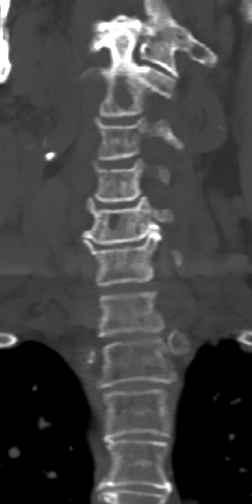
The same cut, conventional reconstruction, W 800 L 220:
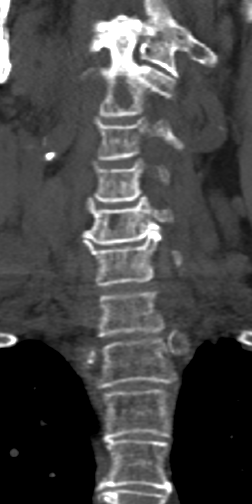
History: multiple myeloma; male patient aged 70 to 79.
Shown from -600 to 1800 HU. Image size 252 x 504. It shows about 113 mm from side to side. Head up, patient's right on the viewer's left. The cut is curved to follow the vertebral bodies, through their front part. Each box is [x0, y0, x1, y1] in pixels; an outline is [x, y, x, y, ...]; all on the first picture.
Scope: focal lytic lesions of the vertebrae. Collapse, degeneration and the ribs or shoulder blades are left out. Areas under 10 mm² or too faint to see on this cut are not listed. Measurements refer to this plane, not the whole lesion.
Top picture: spine CT, coronal reformat, virtual monoenergetic reconstruction at 40 keV; low-dose technique without contrast.
Vertebrae in view: C1 to T4.
Vertebrae:
C1: [92, 16, 216, 76]; C2: [100, 30, 175, 115]; C3: [96, 118, 182, 159]; C4: [94, 160, 168, 202]; C5: [83, 196, 173, 243]; C6: [85, 233, 181, 286]; C7: [98, 292, 164, 336]; T1: [97, 339, 175, 387]; T2: [103, 390, 171, 438]; T3: [99, 440, 171, 490]; T4: [100, 490, 166, 503]
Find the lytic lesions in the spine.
[{"label": "osteolytic lesion", "size": "1.5 x 0.9 cm", "location": "[113, 76, 132, 108]"},
{"label": "osteolytic lesion", "size": "0.5 x 0.3 cm", "location": "[130, 129, 138, 139]"},
{"label": "osteolytic lesion", "size": "0.8 x 0.5 cm", "location": "[108, 214, 119, 229]"},
{"label": "osteolytic lesion", "size": "1.9 x 1.1 cm", "location": "outline [129, 252, 136, 252, 130, 263, 130, 267, 134, 270, 136, 275, 114, 279, 109, 278, 105, 280, 106, 272, 110, 269, 107, 267, 107, 262, 116, 259, 117, 261, 114, 266, 122, 271, 125, 267]"},
{"label": "osteolytic lesion", "size": "0.7 x 0.3 cm", "location": "[105, 320, 119, 327]"},
{"label": "osteolytic lesion", "size": "0.6 x 0.5 cm", "location": "[109, 348, 122, 358]"},
{"label": "osteolytic lesion", "size": "0.4 x 0.3 cm", "location": "[113, 371, 121, 378]"},
{"label": "osteolytic lesion", "size": "1.1 x 0.3 cm", "location": "[144, 366, 168, 373]"},
{"label": "osteolytic lesion", "size": "1.0 x 0.7 cm", "location": "[114, 400, 134, 415]"},
{"label": "osteolytic lesion", "size": "partly shown", "location": "[140, 497, 158, 503]"}]